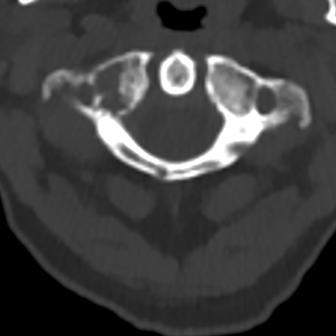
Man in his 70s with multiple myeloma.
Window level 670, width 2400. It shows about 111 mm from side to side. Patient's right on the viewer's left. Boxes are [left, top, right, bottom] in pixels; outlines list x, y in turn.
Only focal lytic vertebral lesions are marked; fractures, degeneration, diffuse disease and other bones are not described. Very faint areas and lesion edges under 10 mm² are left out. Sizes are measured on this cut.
Axial CT slice, enlarged on the vertebra, virtual monoenergetic reconstruction at 40 keV; low-dose, no contrast.
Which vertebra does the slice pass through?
The slice cuts parts of C1 and C2.
Vertebra: [42, 52, 310, 181].
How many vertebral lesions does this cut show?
One osteolytic lesion.
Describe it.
- Osteolytic lesion, 17 x 11 mm, at [94, 62, 127, 112].